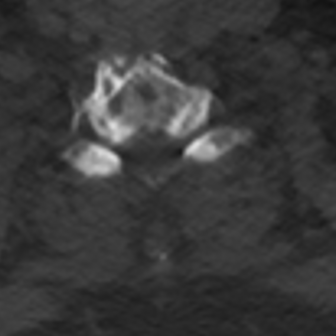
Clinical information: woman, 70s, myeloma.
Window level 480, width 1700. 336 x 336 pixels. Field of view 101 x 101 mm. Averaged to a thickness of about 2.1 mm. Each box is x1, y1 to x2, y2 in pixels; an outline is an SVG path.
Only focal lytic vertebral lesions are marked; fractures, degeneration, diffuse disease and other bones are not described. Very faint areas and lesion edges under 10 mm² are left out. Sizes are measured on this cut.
Axial CT of the spine, zoomed in, standard (polyenergetic) image; unenhanced low-dose dual-energy scan.
The slice lies in the cervical spine.
The slice cuts parts of C6 and C7.
Recorded lesions:
0.6 x 0.4 cm focal osteolytic lesion, at x1=108 y1=93 x2=123 y2=112. Focal osteolytic lesion, 0.7 x 0.4 cm, at x1=135 y1=87 x2=155 y2=102.
Total: two focal osteolytic lesions.